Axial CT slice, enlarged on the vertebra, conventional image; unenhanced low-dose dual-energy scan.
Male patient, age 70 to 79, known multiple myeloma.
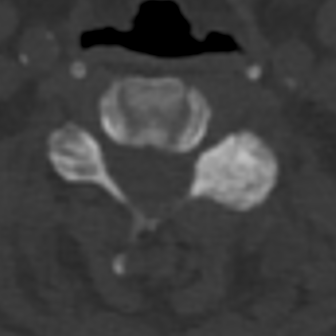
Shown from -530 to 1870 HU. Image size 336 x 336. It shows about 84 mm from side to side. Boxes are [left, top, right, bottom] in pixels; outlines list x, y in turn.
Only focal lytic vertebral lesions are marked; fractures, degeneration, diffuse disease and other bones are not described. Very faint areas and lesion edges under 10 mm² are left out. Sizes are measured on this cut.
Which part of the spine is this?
Region: cervical spine.
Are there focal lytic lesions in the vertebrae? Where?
No lytic lesion is recorded on this cut.